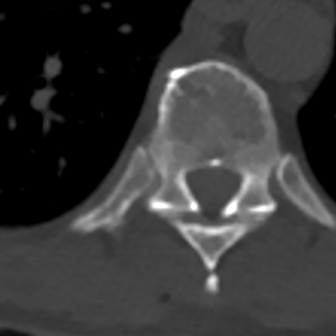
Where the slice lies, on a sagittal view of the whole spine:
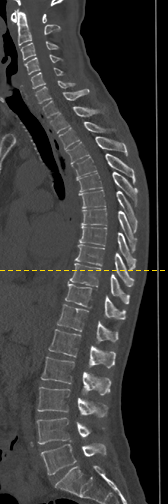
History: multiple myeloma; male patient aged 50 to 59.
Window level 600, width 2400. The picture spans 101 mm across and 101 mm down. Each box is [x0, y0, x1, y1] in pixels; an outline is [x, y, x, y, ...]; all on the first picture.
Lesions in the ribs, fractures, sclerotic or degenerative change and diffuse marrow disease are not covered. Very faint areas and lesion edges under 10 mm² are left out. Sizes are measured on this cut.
First image: axial CT slice, enlarged on the vertebra, virtual monoenergetic reconstruction at 40 keV; non-contrast, dual-layer spectral CT.
The slice cuts parts of T9 and T10.
Vertebra: [149, 62, 279, 215].
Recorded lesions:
9 x 3 mm osteolytic lesion, at [180, 81, 206, 95].
Summary: one osteolytic lesion.